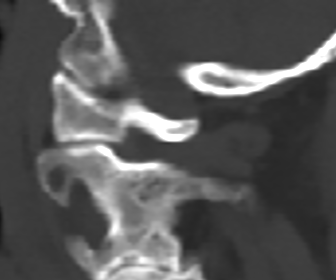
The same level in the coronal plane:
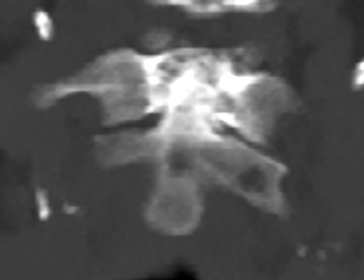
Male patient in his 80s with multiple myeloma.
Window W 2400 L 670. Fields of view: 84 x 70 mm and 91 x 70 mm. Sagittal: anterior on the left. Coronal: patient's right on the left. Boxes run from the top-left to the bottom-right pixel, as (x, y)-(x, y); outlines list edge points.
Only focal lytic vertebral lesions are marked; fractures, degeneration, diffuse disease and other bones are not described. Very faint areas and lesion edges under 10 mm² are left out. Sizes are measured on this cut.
Spine CT, one level in sagittal and coronal reformats, 40 keV virtual monoenergetic image; low-dose, no contrast.
The pictures show the cervical spine.
The pictures are centered on C2. Neighbors in view: C1, C3 and C4.
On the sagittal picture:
Lytic lesion, 6 mm, at (46, 166)-(67, 191).
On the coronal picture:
Lytic lesion, 8 mm, at (236, 166)-(265, 191).
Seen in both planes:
Sagittal (46, 166)-(67, 191) matches coronal (236, 166)-(265, 191).